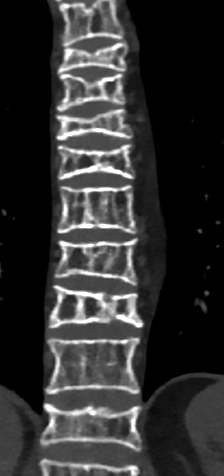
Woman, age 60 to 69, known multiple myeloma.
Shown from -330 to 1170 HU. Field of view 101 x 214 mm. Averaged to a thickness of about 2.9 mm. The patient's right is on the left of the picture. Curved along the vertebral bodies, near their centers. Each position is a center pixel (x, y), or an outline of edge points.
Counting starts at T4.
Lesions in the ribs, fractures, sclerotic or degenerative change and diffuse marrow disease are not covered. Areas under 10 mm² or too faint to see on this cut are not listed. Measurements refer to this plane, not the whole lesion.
Spine CT, coronal reformat, monoenergetic 40 keV image; low-dose, no contrast.
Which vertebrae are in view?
Levels shown: T4 to L2.
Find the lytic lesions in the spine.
15 x 8 mm focal lytic lesion, in 2 parts (size of the first), outline (104, 1) (109, 4) (109, 14) (111, 17) (107, 18) (102, 14) (100, 17) (103, 19) (103, 22) (100, 24) (100, 30) (93, 31) (90, 28) (92, 17) (95, 10) (100, 13) (103, 12) and center (71, 14).
6 x 5 mm focal lytic lesion, in 2 parts (size of the first), center (110, 87) and center (79, 88).
8 x 6 mm focal lytic lesion, in 2 parts (size of the first), center (84, 161) and center (68, 164).
12 x 6 mm focal lytic lesion, at center (113, 163).
16 x 7 mm focal lytic lesion, in 3 parts (size of the first), outline (119, 191) (122, 191) (126, 198) (125, 215) (128, 222) (127, 226) (125, 226) (125, 220) (118, 216) (121, 210) (116, 206) (114, 201) (110, 199) (110, 197) (113, 199), center (75, 208) and center (95, 201).
10 x 9 mm focal lytic lesion, in 3 parts (size of the first), center (77, 259), center (119, 260) and center (98, 265).
12 x 7 mm focal lytic lesion, in 3 parts (size of the first), center (68, 306), center (92, 307) and center (121, 306).
18 x 8 mm focal lytic lesion, in 2 parts (size of the first), outline (69, 345) (76, 348) (76, 356) (78, 358) (73, 364) (78, 379) (77, 384) (75, 385) (71, 385) (66, 377) (66, 370) (60, 360) (64, 349) and outline (117, 345) (122, 345) (124, 347) (123, 351) (126, 360) (119, 370) (121, 377) (118, 380) (118, 383) (112, 384) (100, 370) (109, 372) (111, 370) (110, 367) (116, 363).
12 x 8 mm focal lytic lesion, outline (123, 418) (126, 418) (128, 421) (128, 435) (121, 435) (119, 429) (110, 435) (107, 431) (105, 422) (115, 419) (117, 420) (117, 426) (119, 427).
Partly shown focal lytic lesion, in 2 parts, center (85, 472) and center (53, 470).